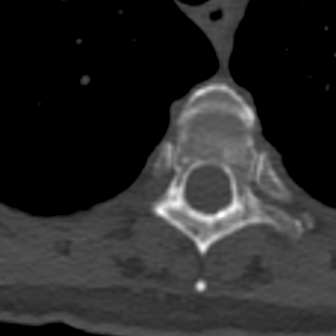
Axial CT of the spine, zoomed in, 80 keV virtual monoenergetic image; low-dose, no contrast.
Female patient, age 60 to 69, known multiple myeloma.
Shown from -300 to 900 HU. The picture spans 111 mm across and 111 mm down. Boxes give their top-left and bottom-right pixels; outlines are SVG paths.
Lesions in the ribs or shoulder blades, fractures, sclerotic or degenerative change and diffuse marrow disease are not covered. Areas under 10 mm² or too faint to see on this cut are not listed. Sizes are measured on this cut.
Thoracic spine.
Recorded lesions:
No focal lytic lesion is marked on this image.